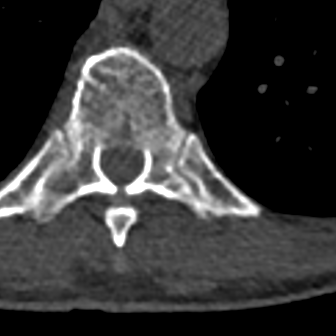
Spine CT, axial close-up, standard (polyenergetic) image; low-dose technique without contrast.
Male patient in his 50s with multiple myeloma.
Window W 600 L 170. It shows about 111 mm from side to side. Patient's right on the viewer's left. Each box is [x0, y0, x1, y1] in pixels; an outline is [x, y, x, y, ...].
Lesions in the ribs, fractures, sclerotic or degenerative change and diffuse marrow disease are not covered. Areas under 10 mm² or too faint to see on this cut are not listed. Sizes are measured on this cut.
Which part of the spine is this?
Thoracic spine.
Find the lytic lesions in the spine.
- Focal osteolytic lesion, 8 by 3 mm, at [122, 114, 130, 138].